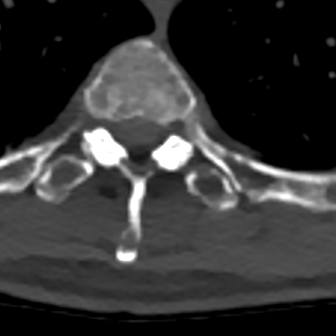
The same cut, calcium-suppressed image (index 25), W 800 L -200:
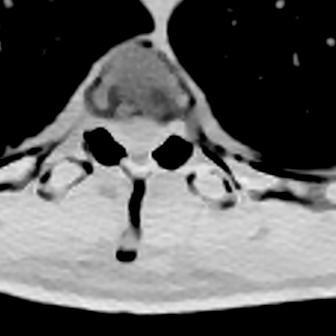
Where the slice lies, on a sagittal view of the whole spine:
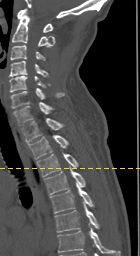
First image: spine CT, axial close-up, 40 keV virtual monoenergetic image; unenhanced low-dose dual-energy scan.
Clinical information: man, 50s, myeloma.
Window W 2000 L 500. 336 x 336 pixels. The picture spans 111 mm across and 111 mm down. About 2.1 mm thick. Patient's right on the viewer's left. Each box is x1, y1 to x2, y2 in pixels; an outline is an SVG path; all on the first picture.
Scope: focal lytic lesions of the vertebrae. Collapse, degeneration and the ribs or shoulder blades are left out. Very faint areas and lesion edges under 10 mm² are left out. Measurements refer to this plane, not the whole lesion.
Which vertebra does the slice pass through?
The slice cuts parts of T3 and T4.
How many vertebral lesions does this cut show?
Two focal lytic lesions.
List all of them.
12 by 7 mm focal lytic lesion, outline M106 74L117 77L118 81L107 87V105L106 108L101 109L90 99V93L97 89Z.
5 by 4 mm focal lytic lesion, at x1=176 y1=92 x2=189 y2=106.